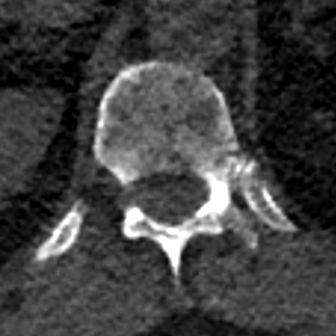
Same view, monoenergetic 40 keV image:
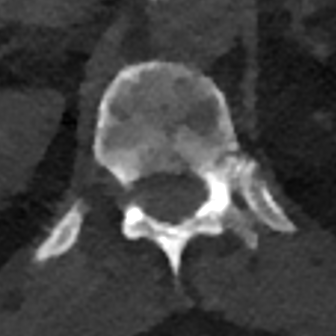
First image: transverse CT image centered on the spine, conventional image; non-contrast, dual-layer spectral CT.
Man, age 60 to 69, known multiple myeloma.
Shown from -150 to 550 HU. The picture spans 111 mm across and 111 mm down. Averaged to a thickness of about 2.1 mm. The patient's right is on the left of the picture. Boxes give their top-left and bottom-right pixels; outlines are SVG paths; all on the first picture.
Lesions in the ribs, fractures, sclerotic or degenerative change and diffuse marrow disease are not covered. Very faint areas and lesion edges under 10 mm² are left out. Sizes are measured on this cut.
Thoracic spine.
The vertebra's cross-section is at x1=95 y1=62 x2=257 y2=273.
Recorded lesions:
12 x 9 mm osteolytic lesion, at x1=181 y1=101 x2=215 y2=135; attenuation near 40 HU.
Summary: one osteolytic lesion.